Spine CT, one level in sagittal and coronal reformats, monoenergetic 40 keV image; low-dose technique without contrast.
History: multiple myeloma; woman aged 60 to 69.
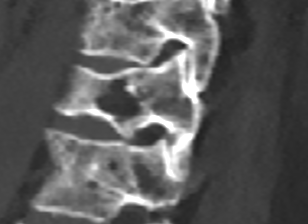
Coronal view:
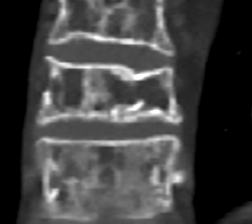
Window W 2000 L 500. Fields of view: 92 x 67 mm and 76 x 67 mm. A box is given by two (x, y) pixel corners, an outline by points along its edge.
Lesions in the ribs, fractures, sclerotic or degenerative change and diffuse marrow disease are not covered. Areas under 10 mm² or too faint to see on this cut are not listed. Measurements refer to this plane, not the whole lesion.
Region: thoracic spine.
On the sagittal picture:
[{"label": "osteolytic lesion", "size": "10 x 8 mm", "location": "(118, 4)-(148, 32)"},
{"label": "osteolytic lesion", "size": "14 x 11 mm", "location": "(96, 80)-(142, 120)"},
{"label": "osteolytic lesion", "size": "7 x 4 mm", "location": "(137, 168)-(152, 190)"}]
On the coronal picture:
[{"label": "osteolytic lesion", "size": "partly shown", "location": "in 3 parts, (130, 0)-(155, 39), (69, 0)-(97, 31) and (108, 15)-(121, 35)"},
{"label": "osteolytic lesion", "size": "21 x 10 mm", "location": "in 2 parts (size of the first), (104, 73)-(168, 109) and (49, 68)-(84, 109)"},
{"label": "osteolytic lesion", "size": "5 x 3 mm", "location": "in 2 parts (size of the first), (98, 146)-(113, 160) and (56, 186)-(67, 202)"},
{"label": "osteolytic lesion", "size": "6 x 3 mm", "location": "(143, 159)-(155, 176)"}]